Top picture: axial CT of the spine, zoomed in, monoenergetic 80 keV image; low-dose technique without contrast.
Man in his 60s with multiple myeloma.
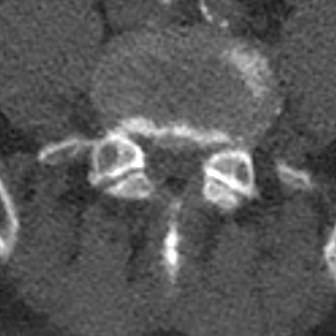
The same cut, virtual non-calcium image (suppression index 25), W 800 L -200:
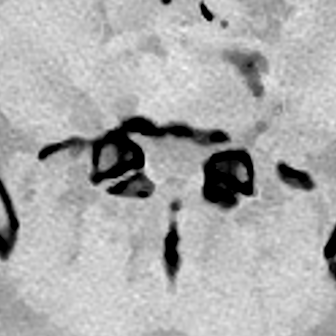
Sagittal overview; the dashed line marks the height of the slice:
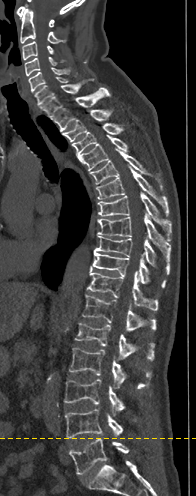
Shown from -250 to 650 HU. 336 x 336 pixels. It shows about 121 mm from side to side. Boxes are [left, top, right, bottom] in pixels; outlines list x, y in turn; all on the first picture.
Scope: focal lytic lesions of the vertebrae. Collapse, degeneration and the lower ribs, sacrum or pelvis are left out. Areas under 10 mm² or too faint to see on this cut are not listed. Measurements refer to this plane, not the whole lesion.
Levels in the slice: L4 and L5.
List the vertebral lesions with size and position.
No focal lytic lesion is marked on this image.